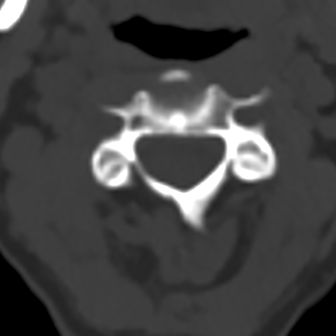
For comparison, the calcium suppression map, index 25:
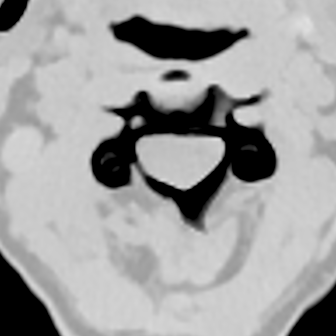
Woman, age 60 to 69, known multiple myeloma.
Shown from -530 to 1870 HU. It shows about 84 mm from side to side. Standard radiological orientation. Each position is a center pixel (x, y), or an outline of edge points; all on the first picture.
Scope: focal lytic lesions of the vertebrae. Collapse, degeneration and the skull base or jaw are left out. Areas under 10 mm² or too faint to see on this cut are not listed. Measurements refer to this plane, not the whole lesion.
Top picture: spine CT, axial close-up, monoenergetic 40 keV image; low-dose technique without contrast.
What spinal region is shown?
Region: cervical spine.
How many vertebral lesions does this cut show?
No lytic lesion was outlined on this cut.